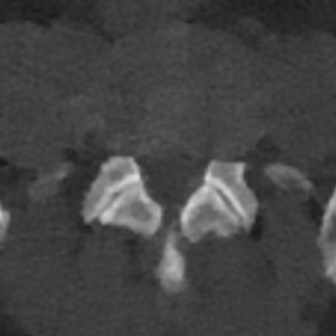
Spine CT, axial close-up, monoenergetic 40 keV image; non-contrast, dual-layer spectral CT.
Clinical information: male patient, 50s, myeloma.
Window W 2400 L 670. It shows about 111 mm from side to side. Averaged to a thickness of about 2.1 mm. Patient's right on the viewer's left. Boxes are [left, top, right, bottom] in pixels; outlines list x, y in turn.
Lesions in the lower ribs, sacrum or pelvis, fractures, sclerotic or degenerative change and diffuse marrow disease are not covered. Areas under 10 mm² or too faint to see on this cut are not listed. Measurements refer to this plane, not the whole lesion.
Region: lumbar spine.
Recorded lesions:
No focal lytic lesion is marked on this image.